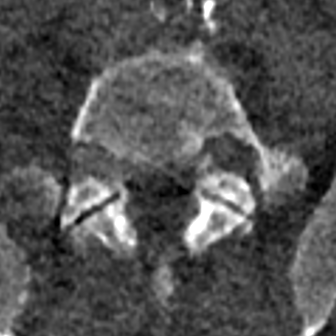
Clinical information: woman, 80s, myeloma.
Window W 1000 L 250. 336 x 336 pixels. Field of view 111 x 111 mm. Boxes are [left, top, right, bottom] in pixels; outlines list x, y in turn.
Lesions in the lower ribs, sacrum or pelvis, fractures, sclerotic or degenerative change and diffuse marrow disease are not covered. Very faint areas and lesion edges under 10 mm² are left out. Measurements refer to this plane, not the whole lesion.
Axial CT of the spine, zoomed in, conventional image; low-dose technique without contrast.
Lumbar spine.
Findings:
No focal lytic lesion is marked on this image.